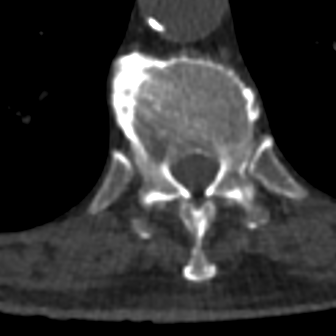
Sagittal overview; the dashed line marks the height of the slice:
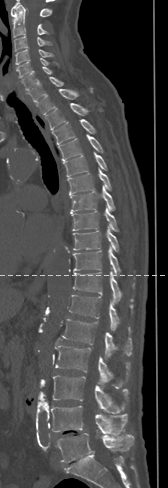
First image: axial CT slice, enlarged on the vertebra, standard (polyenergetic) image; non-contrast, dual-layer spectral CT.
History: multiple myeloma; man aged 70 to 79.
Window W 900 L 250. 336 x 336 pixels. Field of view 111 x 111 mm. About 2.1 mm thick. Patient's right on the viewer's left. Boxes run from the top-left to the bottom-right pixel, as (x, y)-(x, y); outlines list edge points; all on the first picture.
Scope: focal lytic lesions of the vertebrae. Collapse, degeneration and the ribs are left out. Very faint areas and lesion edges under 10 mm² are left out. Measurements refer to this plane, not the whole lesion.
The slice cuts parts of T10 and T11.
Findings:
[{"label": "osteolytic lesion", "size": "10 x 7 mm", "location": "(147, 133)-(168, 161)"}]